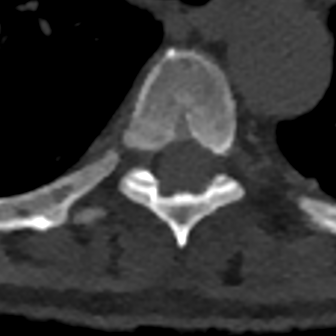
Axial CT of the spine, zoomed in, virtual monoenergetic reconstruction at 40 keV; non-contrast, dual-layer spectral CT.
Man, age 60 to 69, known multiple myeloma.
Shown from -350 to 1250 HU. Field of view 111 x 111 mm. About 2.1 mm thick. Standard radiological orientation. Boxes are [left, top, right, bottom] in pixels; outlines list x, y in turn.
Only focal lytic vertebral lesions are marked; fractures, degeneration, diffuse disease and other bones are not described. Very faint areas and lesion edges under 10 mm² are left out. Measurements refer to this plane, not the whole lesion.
The slice lies in the thoracic spine.
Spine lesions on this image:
No focal lytic lesion is marked on this image.